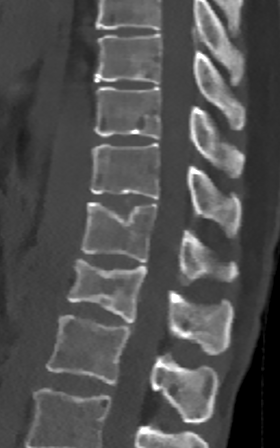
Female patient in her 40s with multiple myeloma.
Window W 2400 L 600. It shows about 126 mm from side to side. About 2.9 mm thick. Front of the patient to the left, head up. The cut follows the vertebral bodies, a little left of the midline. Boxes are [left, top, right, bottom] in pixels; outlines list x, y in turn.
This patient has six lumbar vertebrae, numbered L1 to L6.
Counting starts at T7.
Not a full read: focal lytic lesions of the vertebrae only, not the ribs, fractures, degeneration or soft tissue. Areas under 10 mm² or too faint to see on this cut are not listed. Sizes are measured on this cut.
Sagittal CT reformat of the spine, 40 keV virtual monoenergetic image; non-contrast, dual-layer spectral CT.
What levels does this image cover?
The image shows T7 to L3.
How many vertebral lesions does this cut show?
One focal lytic lesion.
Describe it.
- 0.7 x 0.3 cm focal lytic lesion, at [137, 115, 144, 129].